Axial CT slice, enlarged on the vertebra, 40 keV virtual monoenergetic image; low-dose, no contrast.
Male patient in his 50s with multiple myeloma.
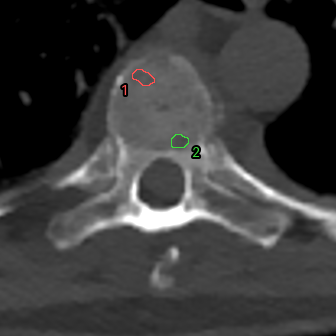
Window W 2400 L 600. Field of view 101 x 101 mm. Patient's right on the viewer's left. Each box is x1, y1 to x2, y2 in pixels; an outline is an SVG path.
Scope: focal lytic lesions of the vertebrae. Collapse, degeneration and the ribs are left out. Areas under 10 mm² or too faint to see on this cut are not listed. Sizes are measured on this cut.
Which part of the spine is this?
Thoracic spine.
Vertebra: x1=48 y1=56 x2=282 y2=247.
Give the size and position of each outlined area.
1. 0.6 x 0.4 cm focal lytic lesion, at x1=133 y1=70 x2=153 y2=84.
2. 0.5 x 0.3 cm focal lytic lesion, at x1=172 y1=135 x2=187 y2=146.